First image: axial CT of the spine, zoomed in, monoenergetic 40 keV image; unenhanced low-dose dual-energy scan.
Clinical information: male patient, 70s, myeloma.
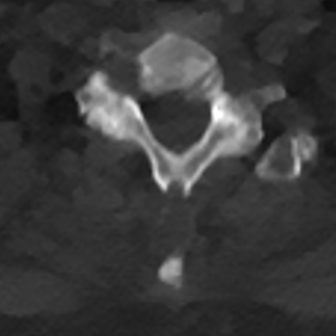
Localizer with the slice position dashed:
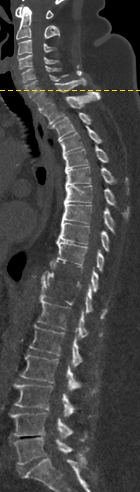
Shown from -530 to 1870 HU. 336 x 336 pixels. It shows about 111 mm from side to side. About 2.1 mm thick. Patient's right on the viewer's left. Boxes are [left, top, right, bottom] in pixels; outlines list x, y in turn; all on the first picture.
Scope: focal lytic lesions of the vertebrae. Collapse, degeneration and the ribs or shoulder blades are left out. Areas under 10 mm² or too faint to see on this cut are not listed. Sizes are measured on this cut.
Levels in the slice: C6, C7 and T1.
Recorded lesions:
No lytic lesion is recorded on this cut.